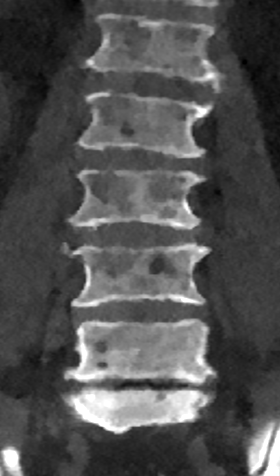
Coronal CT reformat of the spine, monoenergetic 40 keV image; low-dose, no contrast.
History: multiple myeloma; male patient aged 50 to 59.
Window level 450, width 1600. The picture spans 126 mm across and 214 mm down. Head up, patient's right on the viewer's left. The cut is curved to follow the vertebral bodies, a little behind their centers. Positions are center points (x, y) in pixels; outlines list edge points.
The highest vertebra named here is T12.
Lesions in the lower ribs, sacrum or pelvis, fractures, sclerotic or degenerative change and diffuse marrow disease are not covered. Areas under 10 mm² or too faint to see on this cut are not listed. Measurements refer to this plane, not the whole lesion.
Vertebrae in view: T12 to L5.
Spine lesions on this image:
[{"label": "lytic lesion", "size": "0.7 x 0.6 cm", "location": "center (126, 129)"},
{"label": "lytic lesion", "size": "1.5 x 1.4 cm", "location": "outline (107, 172) (113, 173) (118, 178) (115, 186) (107, 191) (109, 201) (103, 203) (95, 196) (90, 188) (90, 182) (87, 176) (91, 174) (105, 174)"},
{"label": "lytic lesion", "size": "1.3 x 1.0 cm", "location": "outline (158, 253) (163, 255) (163, 259) (167, 264) (170, 264) (176, 269) (176, 273) (171, 277) (163, 271) (159, 273) (149, 273) (149, 267) (153, 260) (153, 256)"},
{"label": "lytic lesion", "size": "0.6 x 0.6 cm", "location": "center (100, 346)"}]